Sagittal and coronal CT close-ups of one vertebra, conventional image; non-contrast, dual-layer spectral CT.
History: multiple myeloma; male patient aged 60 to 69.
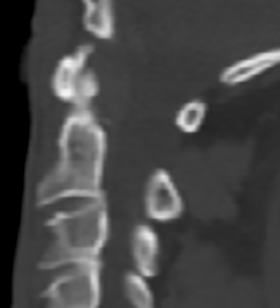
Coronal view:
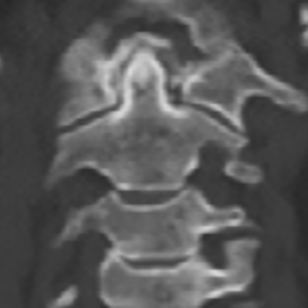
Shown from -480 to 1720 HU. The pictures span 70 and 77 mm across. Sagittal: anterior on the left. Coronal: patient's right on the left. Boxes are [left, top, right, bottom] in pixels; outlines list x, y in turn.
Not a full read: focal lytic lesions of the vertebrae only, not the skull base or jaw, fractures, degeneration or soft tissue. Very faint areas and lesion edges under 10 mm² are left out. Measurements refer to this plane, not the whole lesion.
Cervical spine.
The pictures are centered on C2. Neighbors in view: C1, C3 and C4.
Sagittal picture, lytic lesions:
No lytic lesion was outlined on this cut.
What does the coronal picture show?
No focal lytic lesion is marked on this image.